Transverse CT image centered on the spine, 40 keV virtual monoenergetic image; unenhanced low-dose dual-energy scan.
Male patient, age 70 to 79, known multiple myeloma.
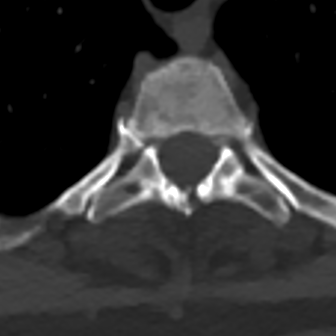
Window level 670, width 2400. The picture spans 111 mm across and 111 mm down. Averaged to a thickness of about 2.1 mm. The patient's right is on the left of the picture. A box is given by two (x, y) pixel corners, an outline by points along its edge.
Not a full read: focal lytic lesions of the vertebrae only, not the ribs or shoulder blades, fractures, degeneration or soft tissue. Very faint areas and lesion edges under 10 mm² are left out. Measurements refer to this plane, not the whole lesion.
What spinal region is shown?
The slice lies in the thoracic spine.
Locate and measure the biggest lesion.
No focal lytic lesion is marked on this image.